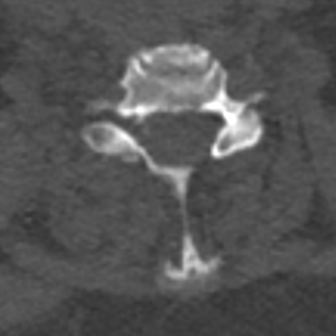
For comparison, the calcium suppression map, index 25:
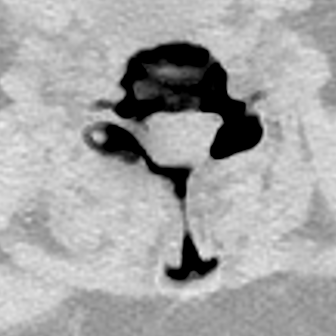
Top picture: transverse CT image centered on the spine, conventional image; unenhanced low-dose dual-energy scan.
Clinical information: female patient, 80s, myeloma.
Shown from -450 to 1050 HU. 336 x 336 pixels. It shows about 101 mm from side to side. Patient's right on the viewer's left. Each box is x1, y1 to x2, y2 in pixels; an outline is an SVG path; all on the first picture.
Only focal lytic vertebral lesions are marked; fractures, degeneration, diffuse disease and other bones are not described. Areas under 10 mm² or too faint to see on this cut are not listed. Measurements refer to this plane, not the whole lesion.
Region: cervical spine.
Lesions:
No lytic lesion is recorded on this cut.